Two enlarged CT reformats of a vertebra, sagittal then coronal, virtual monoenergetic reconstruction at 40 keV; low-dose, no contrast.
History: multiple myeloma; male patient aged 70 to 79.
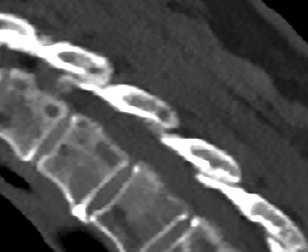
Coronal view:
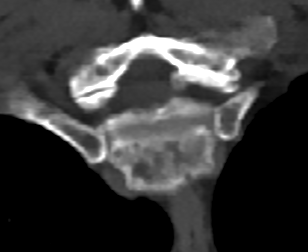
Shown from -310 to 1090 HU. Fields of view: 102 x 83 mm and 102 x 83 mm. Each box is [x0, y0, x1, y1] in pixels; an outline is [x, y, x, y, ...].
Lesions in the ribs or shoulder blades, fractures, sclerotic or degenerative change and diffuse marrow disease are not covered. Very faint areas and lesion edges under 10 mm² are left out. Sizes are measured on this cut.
The pictures show the cervical and thoracic spine.
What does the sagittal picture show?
[{"label": "focal osteolytic lesion", "size": "4 x 4 mm", "location": "[46, 105, 57, 116]"},
{"label": "focal osteolytic lesion", "size": "4 x 3 mm", "location": "[58, 145, 68, 155]"},
{"label": "focal osteolytic lesion", "size": "8 x 4 mm", "location": "[96, 143, 116, 164]"},
{"label": "focal osteolytic lesion", "size": "16 x 8 mm", "location": "outline [115, 205, 124, 212, 125, 221, 133, 227, 139, 238, 139, 245, 133, 249, 126, 246, 127, 237, 121, 226, 115, 224, 109, 229, 103, 220, 103, 217]"},
{"label": "focal osteolytic lesion", "size": "partly visible", "location": "[200, 241, 213, 251]"}]
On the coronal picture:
[{"label": "focal osteolytic lesion", "size": "8 x 6 mm", "location": "[132, 163, 151, 181]"},
{"label": "focal osteolytic lesion", "size": "10 x 4 mm", "location": "[165, 141, 188, 162]"}]
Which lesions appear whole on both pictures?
The lesion at [58, 145, 68, 155] (sagittal) is the one at [165, 141, 188, 162] (coronal).